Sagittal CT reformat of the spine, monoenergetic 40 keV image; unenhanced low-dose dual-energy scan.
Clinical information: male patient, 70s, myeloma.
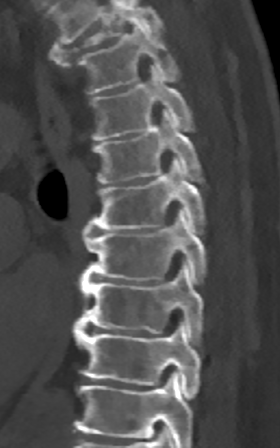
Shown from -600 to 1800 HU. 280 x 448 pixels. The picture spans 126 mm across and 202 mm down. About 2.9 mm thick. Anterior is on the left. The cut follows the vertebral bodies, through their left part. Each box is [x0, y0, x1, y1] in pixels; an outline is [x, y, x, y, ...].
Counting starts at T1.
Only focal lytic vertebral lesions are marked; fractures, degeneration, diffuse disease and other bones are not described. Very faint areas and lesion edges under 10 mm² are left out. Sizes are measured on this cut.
Vertebrae in view: T1 to T11.
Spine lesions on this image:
| Label | Size on this cut | Position |
|---|---|---|
| focal lytic lesion | 12 by 9 mm | in 2 parts (size of the first), outline [114, 290, 119, 290, 125, 300, 123, 306, 124, 313, 118, 315, 111, 314, 110, 303, 105, 300] and [138, 300, 146, 317] |
| focal lytic lesion | 8 by 6 mm | [132, 363, 144, 377] |